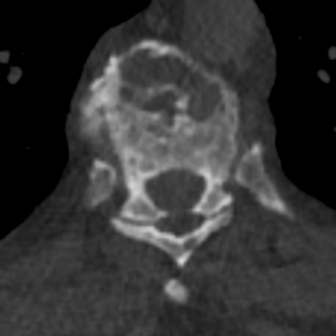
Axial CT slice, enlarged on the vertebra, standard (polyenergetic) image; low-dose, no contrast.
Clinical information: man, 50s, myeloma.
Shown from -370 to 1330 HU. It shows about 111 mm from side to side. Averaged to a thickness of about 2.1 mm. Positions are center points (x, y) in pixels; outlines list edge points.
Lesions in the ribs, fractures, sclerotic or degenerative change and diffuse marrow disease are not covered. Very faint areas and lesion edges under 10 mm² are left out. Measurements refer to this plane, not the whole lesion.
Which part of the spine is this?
The slice lies in the thoracic spine.
Levels in the slice: T8, T9 and T10.
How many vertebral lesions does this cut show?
One osteolytic lesion.
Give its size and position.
34 by 15 mm osteolytic lesion, in 3 parts (size of the first), outline (137, 52) (146, 52) (151, 58) (179, 58) (208, 84) (218, 85) (218, 103) (212, 112) (202, 119) (191, 116) (189, 94) (171, 80) (157, 80) (146, 86) (131, 83) (122, 70), outline (165, 93) (174, 95) (172, 102) (174, 111) (170, 115) (161, 107) (149, 106) (153, 99) and center (127, 92); mean about 20 HU.